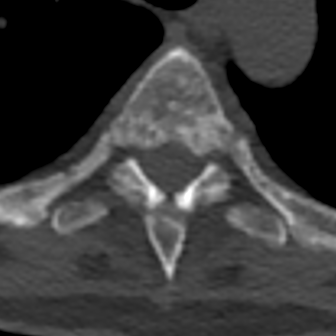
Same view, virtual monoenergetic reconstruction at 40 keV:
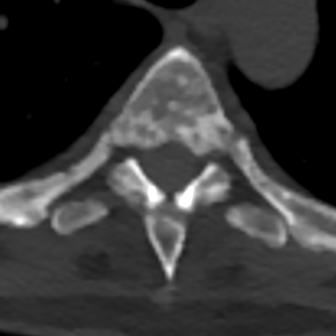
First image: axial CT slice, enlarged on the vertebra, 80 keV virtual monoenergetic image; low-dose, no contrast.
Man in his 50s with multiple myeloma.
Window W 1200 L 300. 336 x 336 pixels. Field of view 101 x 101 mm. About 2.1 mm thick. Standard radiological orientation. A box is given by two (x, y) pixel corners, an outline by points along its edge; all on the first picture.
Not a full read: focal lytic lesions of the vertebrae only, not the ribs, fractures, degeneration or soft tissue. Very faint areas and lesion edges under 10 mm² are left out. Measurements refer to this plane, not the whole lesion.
The slice lies in the thoracic spine.
Lesions:
Osteolytic lesion, 17 x 10 mm, at (133, 78)-(184, 120).
In all, one osteolytic lesion on this image.